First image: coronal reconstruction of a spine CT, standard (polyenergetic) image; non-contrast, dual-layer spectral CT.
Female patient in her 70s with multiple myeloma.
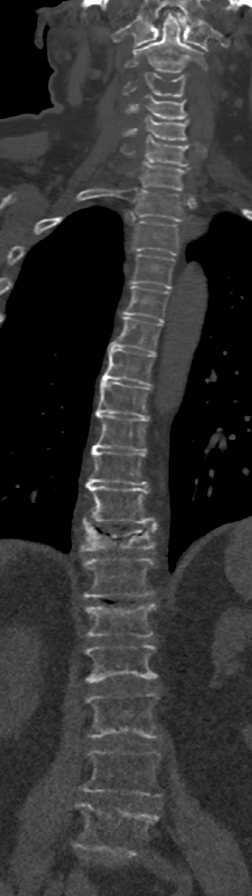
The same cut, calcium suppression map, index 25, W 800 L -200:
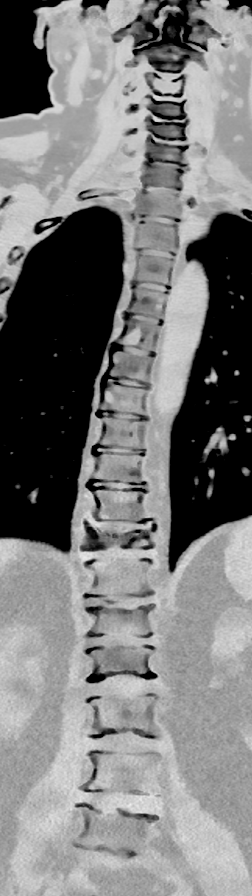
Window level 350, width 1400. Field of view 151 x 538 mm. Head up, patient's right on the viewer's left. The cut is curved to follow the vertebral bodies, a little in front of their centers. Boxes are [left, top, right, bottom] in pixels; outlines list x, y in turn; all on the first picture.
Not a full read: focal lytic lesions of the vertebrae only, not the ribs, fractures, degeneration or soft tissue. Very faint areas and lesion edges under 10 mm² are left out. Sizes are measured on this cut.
The image shows C1 to L5.
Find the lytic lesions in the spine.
17 mm osteolytic lesion, at [153, 79, 181, 92]; mean about 50 HU. 14 mm osteolytic lesion, at [123, 326, 141, 344]; mean about 50 HU. Osteolytic lesion, 9 mm, seen as 2 separate areas, of which the first was measured, [121, 396, 132, 408] and [105, 392, 113, 402]. Osteolytic lesion, 14 mm, seen as 2 separate areas, of which the first was measured, [126, 422, 138, 442] and [116, 425, 123, 430]. 7 mm osteolytic lesion, at [131, 626, 142, 633]. 5 mm osteolytic lesion, at [97, 776, 104, 781]. 5 mm osteolytic lesion, at [150, 788, 157, 794].
Total: seven osteolytic lesions. Largest: 17 mm.